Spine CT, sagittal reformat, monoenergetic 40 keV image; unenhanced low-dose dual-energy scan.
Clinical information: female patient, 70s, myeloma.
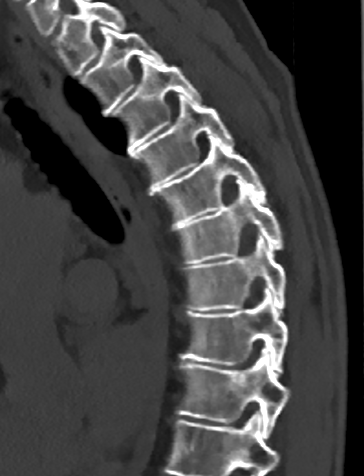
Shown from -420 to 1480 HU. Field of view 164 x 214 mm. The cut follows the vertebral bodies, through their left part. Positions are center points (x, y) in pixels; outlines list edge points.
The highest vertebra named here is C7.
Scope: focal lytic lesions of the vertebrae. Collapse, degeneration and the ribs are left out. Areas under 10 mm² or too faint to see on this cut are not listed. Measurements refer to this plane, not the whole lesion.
The image shows C7 to T10.
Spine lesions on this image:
Focal osteolytic lesion, 1.0 x 0.4 cm, at center (71, 56).
Focal osteolytic lesion, 1.0 x 0.7 cm, at center (108, 88).